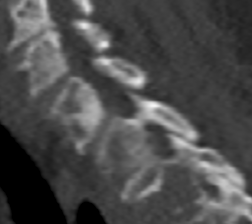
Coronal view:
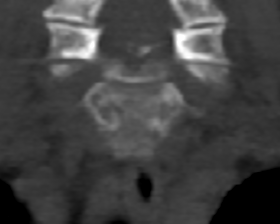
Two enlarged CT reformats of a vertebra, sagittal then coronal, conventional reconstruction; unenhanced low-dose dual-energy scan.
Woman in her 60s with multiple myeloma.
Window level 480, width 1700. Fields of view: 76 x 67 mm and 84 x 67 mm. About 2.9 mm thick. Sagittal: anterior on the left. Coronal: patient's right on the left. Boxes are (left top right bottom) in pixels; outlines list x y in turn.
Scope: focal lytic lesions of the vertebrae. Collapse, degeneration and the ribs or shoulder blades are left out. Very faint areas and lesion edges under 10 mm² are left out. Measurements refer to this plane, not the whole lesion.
Cervical and thoracic spine.
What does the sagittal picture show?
5 by 4 mm focal osteolytic lesion, at (63 99 77 112). Focal osteolytic lesion, 5 by 3 mm, at (73 123 83 138). 16 by 7 mm focal osteolytic lesion, at (104 137 127 188). 16 by 13 mm focal osteolytic lesion, at (148 164 195 212).
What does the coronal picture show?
Focal osteolytic lesion, 5 by 4 mm, at (128 57 142 70). 7 by 4 mm focal osteolytic lesion, at (99 103 121 118).
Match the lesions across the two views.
The lesion at (63 99 77 112) (sagittal) is the one at (99 103 121 118) (coronal).